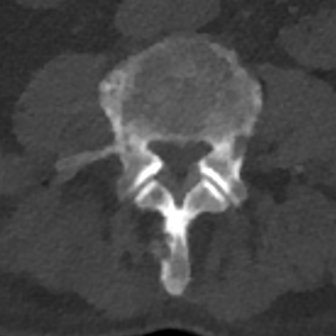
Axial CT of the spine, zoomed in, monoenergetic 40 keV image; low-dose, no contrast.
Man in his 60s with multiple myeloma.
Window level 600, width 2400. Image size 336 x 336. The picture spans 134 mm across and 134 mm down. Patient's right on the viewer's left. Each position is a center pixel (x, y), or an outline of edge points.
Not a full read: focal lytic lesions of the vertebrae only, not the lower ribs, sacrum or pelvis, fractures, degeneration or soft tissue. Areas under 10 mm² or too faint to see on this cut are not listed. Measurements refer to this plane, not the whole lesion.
The slice lies in the lumbar spine.
The slice cuts parts of L3 and L4.
Findings:
No focal lytic lesion is marked on this image.